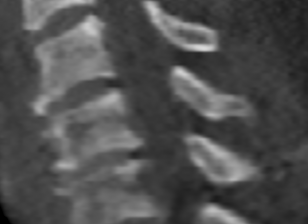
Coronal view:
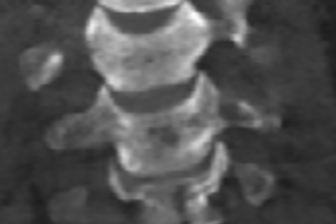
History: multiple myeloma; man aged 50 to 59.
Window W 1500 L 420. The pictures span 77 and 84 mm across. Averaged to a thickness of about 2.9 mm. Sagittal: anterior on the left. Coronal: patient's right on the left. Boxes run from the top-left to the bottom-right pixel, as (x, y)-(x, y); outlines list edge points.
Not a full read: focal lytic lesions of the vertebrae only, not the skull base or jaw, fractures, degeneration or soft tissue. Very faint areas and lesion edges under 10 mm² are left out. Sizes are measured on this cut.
Spine CT, one level in sagittal and coronal reformats, conventional image; non-contrast, dual-layer spectral CT.
The pictures show the cervical spine.
The pictures are centered on C5. Also in view: C3, C4, C6 and C7.
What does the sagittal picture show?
[{"label": "focal lytic lesion", "size": "9 x 5 mm", "location": "(70, 121)-(93, 153)"}]
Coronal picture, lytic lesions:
[{"label": "focal lytic lesion", "size": "9 x 8 mm", "location": "(146, 124)-(178, 158)"},
{"label": "focal lytic lesion", "size": "5 x 3 mm", "location": "(172, 192)-(184, 213)"}]
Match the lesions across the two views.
Sagittal (70, 121)-(93, 153) matches coronal (146, 124)-(178, 158); AP 6 mm, transverse 8 mm, craniocaudal 9 mm.